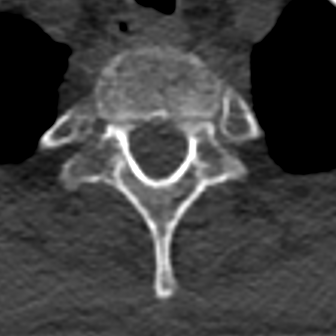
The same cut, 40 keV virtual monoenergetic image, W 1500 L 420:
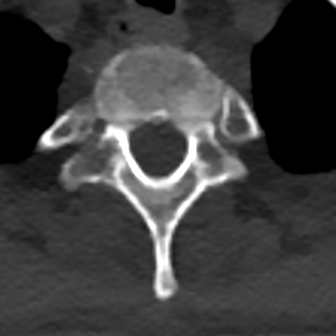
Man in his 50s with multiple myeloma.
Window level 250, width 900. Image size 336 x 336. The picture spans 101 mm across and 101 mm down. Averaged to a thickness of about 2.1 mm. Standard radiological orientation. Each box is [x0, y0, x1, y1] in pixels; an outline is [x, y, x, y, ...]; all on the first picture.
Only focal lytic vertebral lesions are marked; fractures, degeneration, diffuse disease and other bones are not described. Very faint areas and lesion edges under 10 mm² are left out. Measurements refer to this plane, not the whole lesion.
Top picture: transverse CT image centered on the spine, conventional image; non-contrast, dual-layer spectral CT.
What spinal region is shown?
Thoracic spine.
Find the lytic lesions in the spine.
Focal osteolytic lesion, 7 mm, at [199, 143, 219, 160].